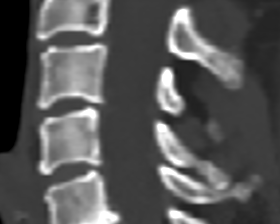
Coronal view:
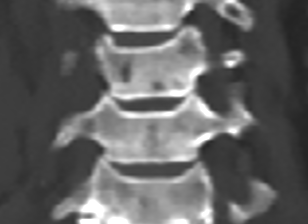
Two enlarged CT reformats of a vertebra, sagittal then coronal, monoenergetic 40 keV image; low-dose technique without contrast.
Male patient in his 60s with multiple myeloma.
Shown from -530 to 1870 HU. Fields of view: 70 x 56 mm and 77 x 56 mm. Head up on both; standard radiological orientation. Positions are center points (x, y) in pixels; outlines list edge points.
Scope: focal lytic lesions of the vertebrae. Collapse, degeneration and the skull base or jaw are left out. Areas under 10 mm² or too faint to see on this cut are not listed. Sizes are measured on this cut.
Cervical spine.
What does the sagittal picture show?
No lytic lesion is recorded on this cut.
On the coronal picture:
No lytic lesion is recorded on this cut.